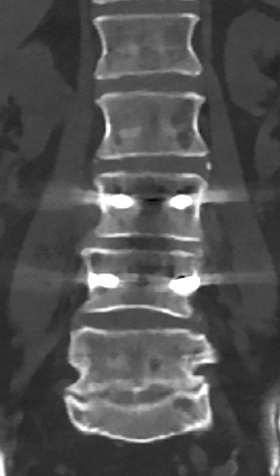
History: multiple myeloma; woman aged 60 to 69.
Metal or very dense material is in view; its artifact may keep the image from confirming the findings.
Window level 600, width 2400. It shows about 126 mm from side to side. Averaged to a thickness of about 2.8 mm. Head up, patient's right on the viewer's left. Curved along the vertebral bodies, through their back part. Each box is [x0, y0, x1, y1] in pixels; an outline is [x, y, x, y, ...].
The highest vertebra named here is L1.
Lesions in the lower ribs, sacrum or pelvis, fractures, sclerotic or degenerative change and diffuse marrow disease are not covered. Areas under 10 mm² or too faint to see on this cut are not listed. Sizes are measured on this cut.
Coronal CT reformat of the spine, virtual monoenergetic reconstruction at 40 keV; low-dose, no contrast.
Vertebrae in view: L1 to L5.
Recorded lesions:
0.5 x 0.4 cm focal osteolytic lesion, at [171, 116, 182, 124]. Focal osteolytic lesion, 1.1 x 0.7 cm, at [177, 126, 192, 149]. 0.5 x 0.3 cm focal osteolytic lesion, at [91, 255, 99, 264]. 0.6 x 0.4 cm focal osteolytic lesion, at [151, 359, 159, 370].
Total: four focal osteolytic lesions. Largest: 1.1 x 0.7 cm.